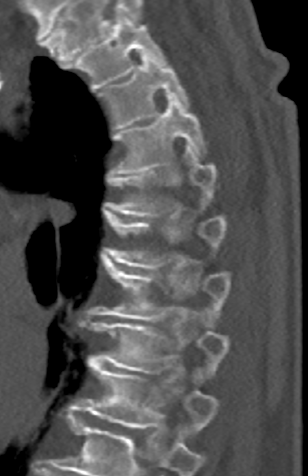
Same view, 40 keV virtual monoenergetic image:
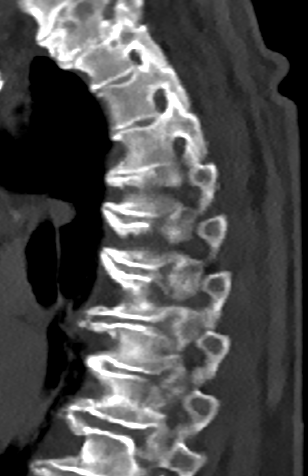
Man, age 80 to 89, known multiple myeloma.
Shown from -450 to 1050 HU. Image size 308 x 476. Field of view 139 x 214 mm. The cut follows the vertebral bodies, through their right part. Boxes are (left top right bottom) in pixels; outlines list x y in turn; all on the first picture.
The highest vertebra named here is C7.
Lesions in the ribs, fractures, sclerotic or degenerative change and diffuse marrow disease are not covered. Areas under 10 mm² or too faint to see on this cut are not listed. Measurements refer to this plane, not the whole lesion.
Top picture: spine CT, sagittal reformat, conventional image; low-dose, no contrast.
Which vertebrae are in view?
Levels shown: C7 to T10.
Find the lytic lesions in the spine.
No focal lytic lesion is marked on this image.